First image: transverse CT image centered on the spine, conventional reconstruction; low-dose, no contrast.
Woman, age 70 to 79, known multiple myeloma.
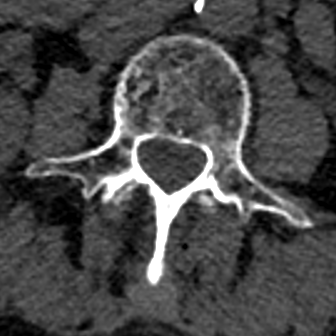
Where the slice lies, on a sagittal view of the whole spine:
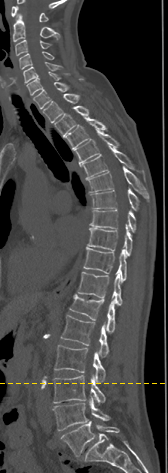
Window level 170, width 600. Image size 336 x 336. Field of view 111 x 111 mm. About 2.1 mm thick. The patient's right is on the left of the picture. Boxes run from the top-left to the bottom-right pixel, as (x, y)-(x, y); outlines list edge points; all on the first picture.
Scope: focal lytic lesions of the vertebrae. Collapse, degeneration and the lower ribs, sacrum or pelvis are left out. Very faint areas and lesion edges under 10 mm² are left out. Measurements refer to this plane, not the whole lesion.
This is L3.
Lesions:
Lytic lesion, 8 mm, seen as 3 separate areas, of which the first was measured, (139, 82)-(158, 102), (134, 107)-(148, 127) and (127, 76)-(138, 96).
Lytic lesion, 12 mm, outline (176, 108) (190, 111) (191, 121) (200, 127) (192, 135) (186, 136) (179, 127) (175, 132) (170, 132) (164, 126) (167, 114).
Lytic lesion, 7 mm, at (179, 44)-(198, 60).